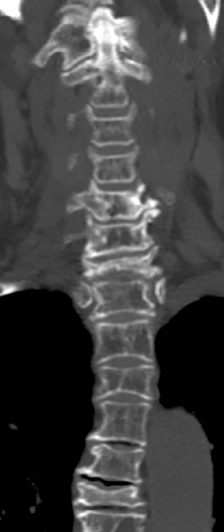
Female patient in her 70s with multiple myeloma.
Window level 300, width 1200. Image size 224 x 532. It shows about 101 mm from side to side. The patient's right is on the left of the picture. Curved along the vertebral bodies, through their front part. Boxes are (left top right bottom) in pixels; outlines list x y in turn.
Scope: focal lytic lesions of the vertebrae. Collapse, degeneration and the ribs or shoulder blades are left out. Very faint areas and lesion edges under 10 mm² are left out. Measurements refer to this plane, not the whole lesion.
Coronal CT reformat of the spine, 80 keV virtual monoenergetic image; non-contrast, dual-layer spectral CT.
Vertebrae in view: C1 to T7.
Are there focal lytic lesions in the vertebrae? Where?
1.4 x 0.5 cm osteolytic lesion, at (88 68 115 83). Osteolytic lesion, 0.6 x 0.3 cm, at (121 166 128 177). Osteolytic lesion, 0.9 x 0.7 cm, at (108 198 127 214). 1.6 x 0.8 cm osteolytic lesion, at (99 230 132 248). Osteolytic lesion, 1.1 x 0.7 cm, at (129 286 145 307). Osteolytic lesion, 1.1 x 0.8 cm, seen as 2 separate areas, of which the first was measured, (103 334 124 353) and (133 330 149 353). 1.9 x 0.8 cm osteolytic lesion, at (106 372 143 392). 1.2 x 0.5 cm osteolytic lesion, seen as 3 separate areas, of which the first was measured, (114 408 125 433), (131 409 141 421) and (130 426 141 436). 0.5 x 0.4 cm osteolytic lesion, at (109 458 119 467). Partly visible osteolytic lesion, seen as 2 separate areas, (116 518 139 531) and (103 518 113 529).
Summary: ten osteolytic lesions.